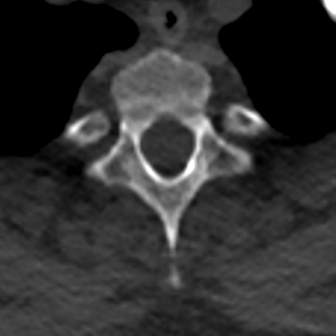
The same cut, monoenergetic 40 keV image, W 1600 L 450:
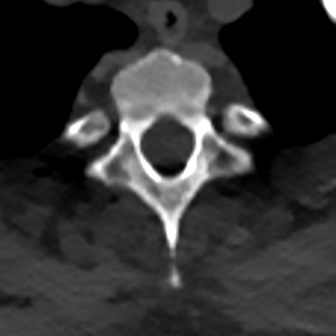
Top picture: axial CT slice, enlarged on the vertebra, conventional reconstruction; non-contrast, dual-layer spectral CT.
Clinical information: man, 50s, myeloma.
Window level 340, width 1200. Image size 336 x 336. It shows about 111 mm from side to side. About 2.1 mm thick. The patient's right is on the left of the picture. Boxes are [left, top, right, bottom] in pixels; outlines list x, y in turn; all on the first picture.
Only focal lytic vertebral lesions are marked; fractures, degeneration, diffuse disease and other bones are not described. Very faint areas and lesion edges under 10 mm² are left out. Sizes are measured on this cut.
Thoracic spine.
Levels in the slice: T1 and T2.
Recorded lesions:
No lytic lesion was outlined on this cut.